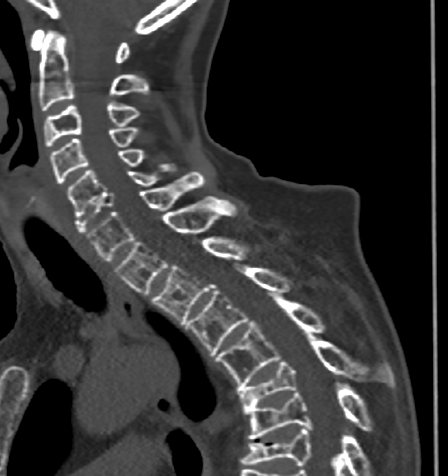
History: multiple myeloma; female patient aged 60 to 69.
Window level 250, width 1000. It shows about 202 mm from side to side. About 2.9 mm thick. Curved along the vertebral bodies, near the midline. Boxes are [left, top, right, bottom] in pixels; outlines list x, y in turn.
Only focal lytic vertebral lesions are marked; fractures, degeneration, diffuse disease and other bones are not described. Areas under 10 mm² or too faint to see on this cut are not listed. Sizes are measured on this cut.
Sagittal reconstruction of a spine CT, conventional image; low-dose, no contrast.
Vertebrae in view: C1 to T8.
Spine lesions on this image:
| Label | Size on this cut | Position |
|---|---|---|
| focal lytic lesion | 10 x 6 mm | in 2 parts (size of the first), [47, 55, 63, 72] and [44, 77, 63, 82] |
| focal lytic lesion | 10 x 6 mm | [54, 115, 76, 128] |
| focal lytic lesion | 8 x 5 mm | [86, 184, 102, 195] |
| focal lytic lesion | 13 x 10 mm | outline [112, 219, 119, 222, 122, 232, 127, 235, 119, 241, 106, 240, 105, 238, 99, 237, 98, 234, 99, 231, 107, 239, 111, 239, 112, 226, 110, 222] |
| focal lytic lesion | 5 x 4 mm | [140, 269, 150, 278] |
| focal lytic lesion | 10 x 4 mm | [166, 291, 186, 303] |
| focal lytic lesion | 10 x 7 mm | in 2 parts (size of the first), [206, 321, 221, 341] and [214, 295, 229, 317] |
| focal lytic lesion | 14 x 11 mm | in 2 parts (size of the first), [225, 350, 256, 378] and [257, 342, 271, 356] |
| focal lytic lesion | 8 x 5 mm | in 2 parts (size of the first), [259, 411, 269, 427] and [292, 407, 302, 418] |
| focal lytic lesion | 8 x 6 mm | [292, 441, 304, 458] |